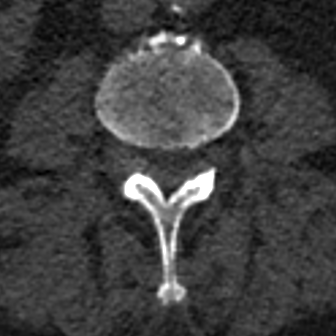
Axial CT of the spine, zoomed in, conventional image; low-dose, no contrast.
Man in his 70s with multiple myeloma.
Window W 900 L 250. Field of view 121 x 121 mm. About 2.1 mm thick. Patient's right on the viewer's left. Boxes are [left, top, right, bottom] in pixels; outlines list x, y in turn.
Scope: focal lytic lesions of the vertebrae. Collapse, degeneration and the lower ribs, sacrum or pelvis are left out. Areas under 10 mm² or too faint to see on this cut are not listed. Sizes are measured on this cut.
Region: lumbar spine.
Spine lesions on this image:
No lytic lesion is recorded on this cut.